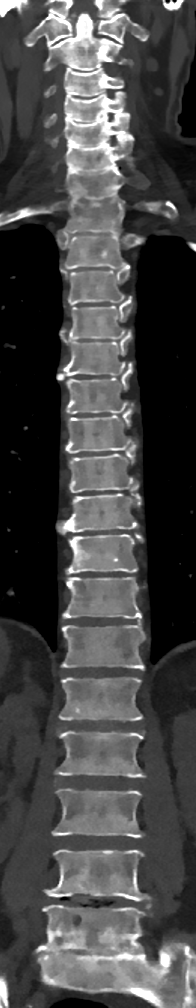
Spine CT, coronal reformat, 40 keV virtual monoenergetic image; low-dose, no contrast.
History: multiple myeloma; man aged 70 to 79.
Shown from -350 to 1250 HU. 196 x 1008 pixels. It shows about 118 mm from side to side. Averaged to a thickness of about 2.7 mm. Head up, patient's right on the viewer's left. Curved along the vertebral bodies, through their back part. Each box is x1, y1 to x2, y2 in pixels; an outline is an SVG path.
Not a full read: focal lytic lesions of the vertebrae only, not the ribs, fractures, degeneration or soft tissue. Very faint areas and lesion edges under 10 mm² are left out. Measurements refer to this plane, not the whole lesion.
Levels shown: C1 to L5.
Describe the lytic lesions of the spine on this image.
0.5 x 0.4 cm osteolytic lesion, at x1=51 y1=55 x2=57 y2=61. 0.6 x 0.4 cm osteolytic lesion, at x1=73 y1=290 x2=79 y2=298. 0.4 x 0.3 cm osteolytic lesion, at x1=77 y1=325 x2=83 y2=330. 0.6 x 0.4 cm osteolytic lesion, at x1=123 y1=650 x2=131 y2=657. 0.5 x 0.3 cm osteolytic lesion, at x1=65 y1=815 x2=72 y2=819. 0.5 x 0.3 cm osteolytic lesion, at x1=57 y1=937 x2=62 y2=944. Osteolytic lesion, 0.7 x 0.5 cm, at x1=73 y1=914 x2=81 y2=925.
In all, seven osteolytic lesions on this image. Largest: 0.7 x 0.5 cm.